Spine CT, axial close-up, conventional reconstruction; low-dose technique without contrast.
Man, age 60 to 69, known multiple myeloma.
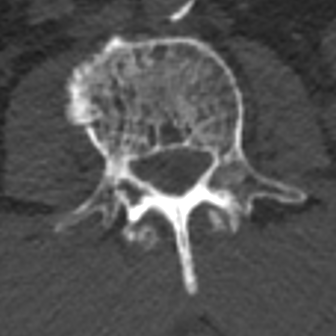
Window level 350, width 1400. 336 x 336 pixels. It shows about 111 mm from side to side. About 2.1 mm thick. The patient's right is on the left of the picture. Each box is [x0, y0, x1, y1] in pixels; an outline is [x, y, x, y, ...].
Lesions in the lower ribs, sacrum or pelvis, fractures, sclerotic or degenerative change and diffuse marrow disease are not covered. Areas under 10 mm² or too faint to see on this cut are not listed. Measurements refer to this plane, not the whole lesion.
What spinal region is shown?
Lumbar spine.
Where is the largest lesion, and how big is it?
8 by 6 mm focal lytic lesion, in 2 parts (size of the first), [159, 120, 182, 142] and [147, 125, 155, 145].
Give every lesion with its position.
6 by 3 mm focal lytic lesion, at [95, 190, 111, 204].
7 by 3 mm focal lytic lesion, at [115, 97, 125, 115].
7 by 2 mm focal lytic lesion, at [122, 183, 139, 195].
8 by 6 mm focal lytic lesion, in 2 parts (size of the first), [159, 120, 182, 142] and [147, 125, 155, 145].
6 by 5 mm focal lytic lesion, at [150, 45, 166, 59].